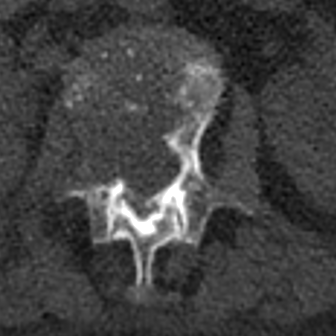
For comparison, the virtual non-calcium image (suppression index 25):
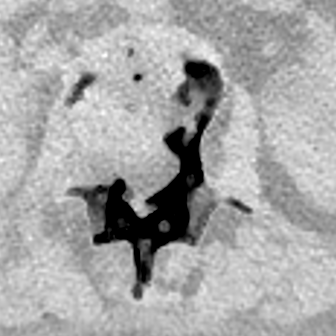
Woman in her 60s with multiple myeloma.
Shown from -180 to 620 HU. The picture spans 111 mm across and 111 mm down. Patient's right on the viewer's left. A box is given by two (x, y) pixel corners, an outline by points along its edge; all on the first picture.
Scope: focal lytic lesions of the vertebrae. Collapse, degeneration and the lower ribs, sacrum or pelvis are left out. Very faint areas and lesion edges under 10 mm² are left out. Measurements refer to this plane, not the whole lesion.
First image: axial CT slice, enlarged on the vertebra, monoenergetic 120 keV image; unenhanced low-dose dual-energy scan.
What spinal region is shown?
The slice lies in the lumbar spine.
The slice cuts parts of L1 and L2.
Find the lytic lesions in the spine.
No lytic lesion is recorded on this cut.